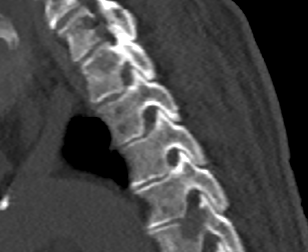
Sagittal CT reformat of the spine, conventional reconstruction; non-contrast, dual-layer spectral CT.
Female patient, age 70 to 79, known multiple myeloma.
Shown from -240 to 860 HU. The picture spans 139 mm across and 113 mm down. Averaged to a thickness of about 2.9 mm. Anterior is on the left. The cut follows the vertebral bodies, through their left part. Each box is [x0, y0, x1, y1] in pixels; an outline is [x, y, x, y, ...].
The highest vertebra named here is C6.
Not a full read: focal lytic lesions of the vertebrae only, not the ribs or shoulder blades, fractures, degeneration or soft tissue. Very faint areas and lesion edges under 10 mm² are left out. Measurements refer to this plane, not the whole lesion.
The image shows C6 to T5.
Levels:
C6: [45, 0, 77, 28]; C7: [58, 0, 135, 60]; T1: [82, 27, 155, 102]; T2: [100, 68, 179, 142]; T3: [122, 110, 205, 186]; T4: [137, 153, 227, 226]; T5: [150, 195, 244, 251]
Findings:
| Finding | Size | Location |
|---|---|---|
| focal lytic lesion | 7 x 6 mm | [82, 16, 96, 28] |
| focal lytic lesion | 9 x 6 mm | [181, 225, 196, 240] |